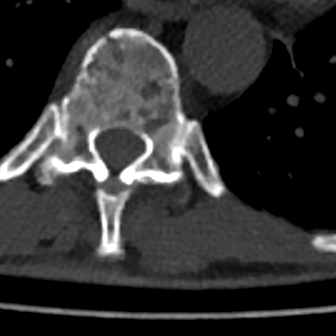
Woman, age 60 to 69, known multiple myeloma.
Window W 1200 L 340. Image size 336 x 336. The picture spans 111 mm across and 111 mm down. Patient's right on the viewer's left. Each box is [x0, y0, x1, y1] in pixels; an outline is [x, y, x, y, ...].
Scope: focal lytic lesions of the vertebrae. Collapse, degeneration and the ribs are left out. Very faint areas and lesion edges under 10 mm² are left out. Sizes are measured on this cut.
Axial CT slice, enlarged on the vertebra, 40 keV virtual monoenergetic image; low-dose technique without contrast.
Region: thoracic spine.
Lesions:
Lytic lesion, 9 x 4 mm, at [110, 39, 126, 63]. Lytic lesion, 8 x 5 mm, at [140, 81, 161, 99]. 8 x 4 mm lytic lesion, at [145, 119, 166, 132].
Summary: three lytic lesions.